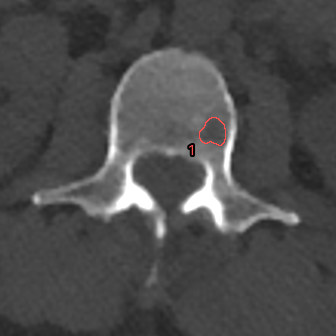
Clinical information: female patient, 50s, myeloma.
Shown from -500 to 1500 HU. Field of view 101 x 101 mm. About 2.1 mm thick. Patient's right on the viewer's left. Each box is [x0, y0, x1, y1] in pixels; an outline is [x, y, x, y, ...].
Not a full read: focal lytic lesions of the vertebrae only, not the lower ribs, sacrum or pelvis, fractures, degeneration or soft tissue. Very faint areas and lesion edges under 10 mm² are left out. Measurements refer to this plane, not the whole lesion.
Spine CT, axial close-up, virtual monoenergetic reconstruction at 40 keV; unenhanced low-dose dual-energy scan.
Region: lumbar spine.
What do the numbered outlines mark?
1. Lytic lesion, 8 x 7 mm, at [200, 118, 224, 144].